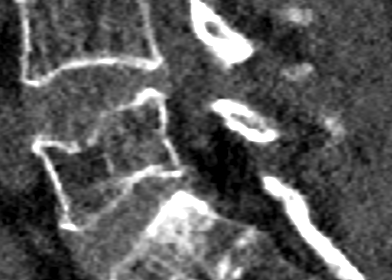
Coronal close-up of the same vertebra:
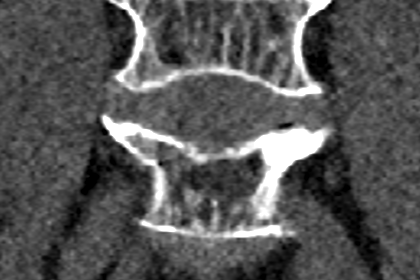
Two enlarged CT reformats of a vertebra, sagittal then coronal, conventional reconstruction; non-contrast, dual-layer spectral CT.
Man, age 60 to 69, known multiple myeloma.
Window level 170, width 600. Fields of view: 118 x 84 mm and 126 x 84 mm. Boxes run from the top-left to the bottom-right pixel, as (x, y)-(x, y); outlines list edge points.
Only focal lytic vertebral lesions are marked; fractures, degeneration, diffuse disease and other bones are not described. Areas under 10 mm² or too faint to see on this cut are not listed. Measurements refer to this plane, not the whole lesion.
The pictures show the lumbar spine.
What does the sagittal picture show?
[{"label": "focal osteolytic lesion", "size": "partly visible", "location": "seen as 5 separate areas, (70, 0)-(103, 51), (110, 0)-(138, 50), outline (47, 33) (57, 36) (63, 51) (73, 45) (70, 55) (60, 56) (55, 64) (46, 56), (35, 0)-(51, 21) and (29, 48)-(42, 60)", "density": "about -20 HU inside"},
{"label": "focal osteolytic lesion", "size": "2.4 x 1.6 cm", "location": "seen as 2 separate areas, of which the first was measured, (46, 145)-(106, 212) and (123, 108)-(158, 140)", "density": "about -10 HU inside"}]
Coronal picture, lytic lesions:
[{"label": "focal osteolytic lesion", "size": "partly visible", "location": "seen as 7 separate areas, (143, 0)-(187, 64), (262, 3)-(287, 36), (185, 1)-(209, 22), (211, 26)-(223, 59), (260, 52)-(277, 78), (230, 34)-(242, 64) and (250, 23)-(260, 50)", "density": "about -10 HU inside"},
{"label": "focal osteolytic lesion", "size": "2.9 x 1.8 cm", "location": "seen as 2 separate areas, of which the first was measured, outline (253, 154) (262, 162) (258, 184) (241, 202) (233, 204) (227, 219) (221, 216) (215, 199) (210, 200) (209, 224) (199, 219) (203, 196) (197, 190) (183, 190) (183, 202) (172, 200) (169, 180) (178, 177) (181, 170) (221, 159) (245, 161) and (155, 144)-(185, 170)", "density": "about 0 HU inside"}]